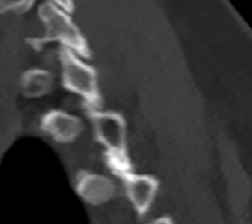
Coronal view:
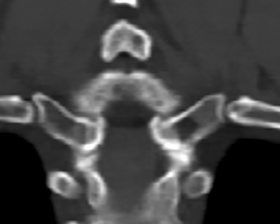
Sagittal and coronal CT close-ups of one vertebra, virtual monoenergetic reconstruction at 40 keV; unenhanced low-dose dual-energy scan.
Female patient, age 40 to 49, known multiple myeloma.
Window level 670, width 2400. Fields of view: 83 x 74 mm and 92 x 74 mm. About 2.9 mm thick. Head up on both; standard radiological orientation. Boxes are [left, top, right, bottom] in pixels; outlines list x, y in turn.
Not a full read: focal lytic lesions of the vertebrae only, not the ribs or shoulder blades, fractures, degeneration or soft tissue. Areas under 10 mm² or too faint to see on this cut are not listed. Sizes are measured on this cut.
The pictures show the cervical and thoracic spine.
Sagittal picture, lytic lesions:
- 0.6 x 0.5 cm lytic lesion, at [103, 120, 117, 139].
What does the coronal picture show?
- 0.7 x 0.6 cm lytic lesion, at [178, 117, 197, 137].
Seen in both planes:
Sagittal [103, 120, 117, 139] matches coronal [178, 117, 197, 137]; AP 5 mm, transverse 6 mm, craniocaudal 7 mm.